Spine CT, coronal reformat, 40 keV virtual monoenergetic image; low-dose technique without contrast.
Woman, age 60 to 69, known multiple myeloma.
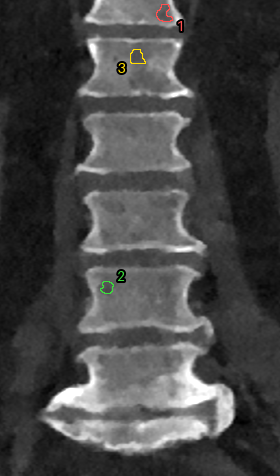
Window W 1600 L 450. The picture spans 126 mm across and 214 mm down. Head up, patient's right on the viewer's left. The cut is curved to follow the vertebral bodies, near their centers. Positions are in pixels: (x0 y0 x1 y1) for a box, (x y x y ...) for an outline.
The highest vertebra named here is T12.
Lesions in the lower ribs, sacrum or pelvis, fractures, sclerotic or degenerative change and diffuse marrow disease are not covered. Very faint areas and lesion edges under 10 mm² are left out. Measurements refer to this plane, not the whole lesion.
The image shows T12 to L5.
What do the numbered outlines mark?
1. 8 mm osteolytic lesion, at (157 5 171 20).
2. 6 mm osteolytic lesion, at (101 282 112 292).
3. 7 mm osteolytic lesion, at (131 50 144 62).